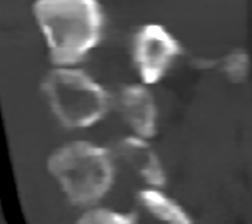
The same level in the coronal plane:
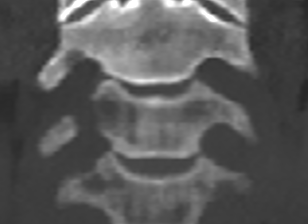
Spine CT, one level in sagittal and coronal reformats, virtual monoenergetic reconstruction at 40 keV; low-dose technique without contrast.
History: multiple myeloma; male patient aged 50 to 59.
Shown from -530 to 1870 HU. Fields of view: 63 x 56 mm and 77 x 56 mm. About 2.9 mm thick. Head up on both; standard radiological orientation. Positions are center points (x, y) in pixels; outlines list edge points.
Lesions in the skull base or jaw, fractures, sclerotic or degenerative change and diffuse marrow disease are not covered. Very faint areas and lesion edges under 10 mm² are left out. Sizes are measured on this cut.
Cervical spine.
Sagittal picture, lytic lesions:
11 mm lytic lesion, at center (75, 97).
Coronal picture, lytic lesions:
11 mm lytic lesion, at center (98, 113).
6 mm lytic lesion, at center (194, 109).
Partly shown lytic lesion, in 2 parts, center (169, 214) and center (135, 212).
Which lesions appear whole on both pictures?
The lesion at center (75, 97) (sagittal) is the one at center (98, 113) (coronal): 10 mm front to back, 11 mm side to side, 8 mm tall.